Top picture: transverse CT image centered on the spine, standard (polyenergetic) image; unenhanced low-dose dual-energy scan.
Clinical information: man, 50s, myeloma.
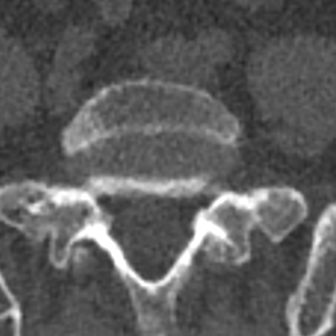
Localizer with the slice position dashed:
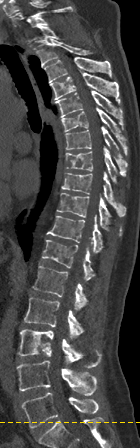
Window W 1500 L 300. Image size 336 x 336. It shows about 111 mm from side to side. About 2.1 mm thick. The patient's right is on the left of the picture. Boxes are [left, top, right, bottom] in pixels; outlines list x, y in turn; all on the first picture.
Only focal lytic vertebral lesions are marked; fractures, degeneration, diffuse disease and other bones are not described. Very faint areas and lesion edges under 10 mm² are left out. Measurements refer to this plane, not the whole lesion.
Level: L5.
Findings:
No lytic lesion is recorded on this cut.